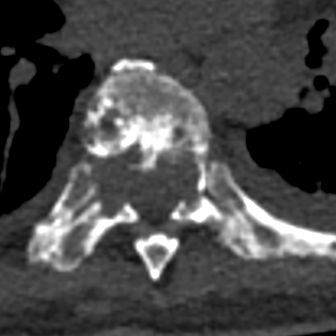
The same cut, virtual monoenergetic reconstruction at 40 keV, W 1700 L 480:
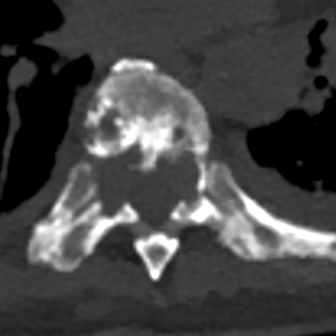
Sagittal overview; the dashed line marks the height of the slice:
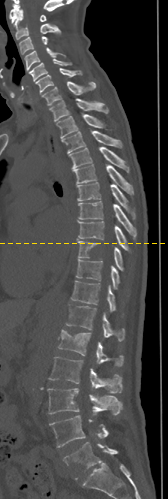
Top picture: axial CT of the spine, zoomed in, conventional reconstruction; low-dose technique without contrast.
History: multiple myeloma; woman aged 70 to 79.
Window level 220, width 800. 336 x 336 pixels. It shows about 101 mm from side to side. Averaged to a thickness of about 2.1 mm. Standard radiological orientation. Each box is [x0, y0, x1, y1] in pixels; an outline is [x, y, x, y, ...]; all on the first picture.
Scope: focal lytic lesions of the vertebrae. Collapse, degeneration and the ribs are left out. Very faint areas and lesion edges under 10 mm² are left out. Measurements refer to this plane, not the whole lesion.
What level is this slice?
Levels in the slice: T8 and T9.
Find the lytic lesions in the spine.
- 3.3 x 1.9 cm lytic lesion, in 2 parts (size of the first), outline [131, 148, 141, 156, 129, 167, 143, 174, 154, 170, 160, 158, 176, 164, 184, 153, 190, 154, 197, 165, 194, 182, 197, 197, 189, 202, 183, 199, 174, 202, 160, 189, 145, 189, 135, 204, 125, 202, 113, 214, 107, 214, 94, 163, 124, 154] and [99, 112, 116, 136].